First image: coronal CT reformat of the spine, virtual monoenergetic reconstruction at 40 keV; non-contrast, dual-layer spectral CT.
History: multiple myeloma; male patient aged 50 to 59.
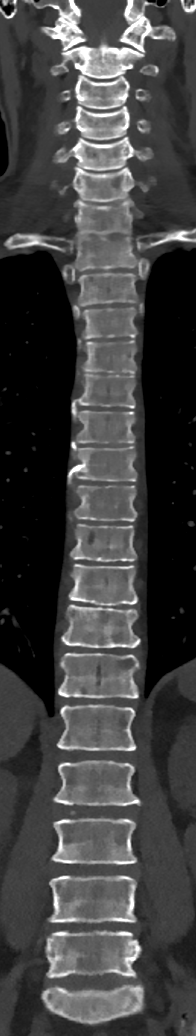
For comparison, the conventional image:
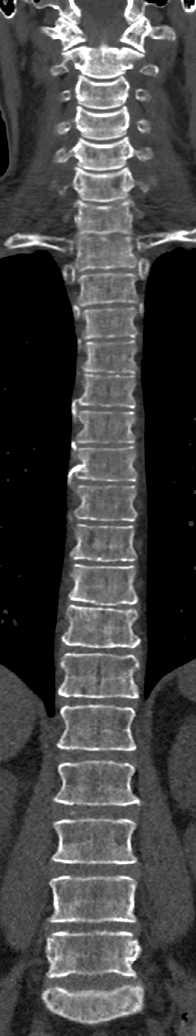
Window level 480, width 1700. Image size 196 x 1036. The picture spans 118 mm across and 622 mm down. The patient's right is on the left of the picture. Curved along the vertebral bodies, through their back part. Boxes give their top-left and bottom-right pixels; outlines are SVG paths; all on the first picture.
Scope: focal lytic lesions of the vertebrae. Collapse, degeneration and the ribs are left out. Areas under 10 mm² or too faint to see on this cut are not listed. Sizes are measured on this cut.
Vertebrae in view: C1 to L5.
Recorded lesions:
| Finding | Size | Location |
|---|---|---|
| lytic lesion | 0.9 x 0.6 cm | x1=111 y1=176 x2=121 y2=190 |
| lytic lesion | 0.7 x 0.4 cm | x1=88 y1=534 x2=94 y2=544 |
| lytic lesion | 0.5 x 0.3 cm | x1=124 y1=530 x2=129 y2=537 |
| lytic lesion | 0.4 x 0.3 cm | x1=80 y1=688 x2=86 y2=693 |
| lytic lesion | 1.2 x 0.3 cm | x1=96 y1=665 x2=100 y2=685 |
| lytic lesion | 1.0 x 0.6 cm | x1=118 y1=658 x2=133 y2=668 |
| lytic lesion | 0.6 x 0.4 cm | x1=117 y1=719 x2=127 y2=725 |
| lytic lesion | 0.8 x 0.6 cm | x1=66 y1=776 x2=75 y2=787 |